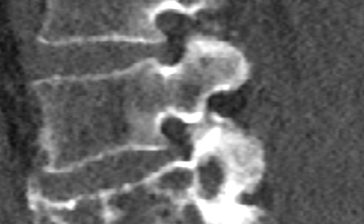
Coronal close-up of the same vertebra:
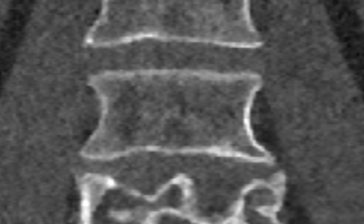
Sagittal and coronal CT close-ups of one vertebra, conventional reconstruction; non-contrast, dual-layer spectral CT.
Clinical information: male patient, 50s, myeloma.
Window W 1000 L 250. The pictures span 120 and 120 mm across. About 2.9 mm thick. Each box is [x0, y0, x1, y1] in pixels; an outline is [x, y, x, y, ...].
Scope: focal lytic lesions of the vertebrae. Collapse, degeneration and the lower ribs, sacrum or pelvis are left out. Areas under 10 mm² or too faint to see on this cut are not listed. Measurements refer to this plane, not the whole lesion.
Lumbar spine.
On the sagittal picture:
Osteolytic lesion, 2.0 x 0.8 cm, at [103, 78, 128, 138]; mean about 20 HU. Osteolytic lesion, partly visible, at [72, 200, 101, 223]; mean about 80 HU. Partly visible osteolytic lesion, seen as 2 separate areas, outline [139, 185, 148, 194, 153, 194, 158, 198, 168, 198, 168, 200, 142, 207, 139, 211, 142, 217, 141, 223, 119, 223, 125, 211, 117, 205, 117, 197, 121, 194, 132, 193] and [161, 171, 189, 188]; mean about 40 HU.
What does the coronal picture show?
1.9 x 1.0 cm osteolytic lesion, at [114, 82, 143, 140]; mean about 20 HU. 0.5 x 0.4 cm osteolytic lesion, at [220, 105, 234, 117]. Osteolytic lesion, partly visible, outline [109, 190, 121, 190, 132, 200, 142, 204, 122, 209, 110, 208, 107, 211, 107, 217, 118, 223, 95, 223, 93, 213, 102, 200, 102, 196]; mean about 10 HU. 0.7 x 0.5 cm osteolytic lesion, at [167, 187, 181, 207]. Partly visible osteolytic lesion, at [244, 207, 266, 223].
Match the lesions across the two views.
Sagittal [103, 78, 128, 138] matches coronal [114, 82, 143, 140]; AP 8 mm, transverse 10 mm, craniocaudal 20 mm.